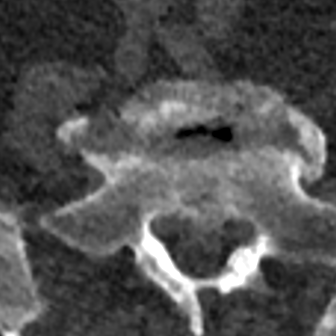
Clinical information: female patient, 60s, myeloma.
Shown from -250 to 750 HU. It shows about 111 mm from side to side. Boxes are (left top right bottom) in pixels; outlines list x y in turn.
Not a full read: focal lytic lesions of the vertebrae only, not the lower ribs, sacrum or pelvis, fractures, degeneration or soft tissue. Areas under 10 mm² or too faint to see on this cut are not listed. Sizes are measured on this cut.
Spine CT, axial close-up, conventional reconstruction; low-dose, no contrast.
Lumbar spine.
Vertebra: (124 83 276 123).
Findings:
No lytic lesion was outlined on this cut.